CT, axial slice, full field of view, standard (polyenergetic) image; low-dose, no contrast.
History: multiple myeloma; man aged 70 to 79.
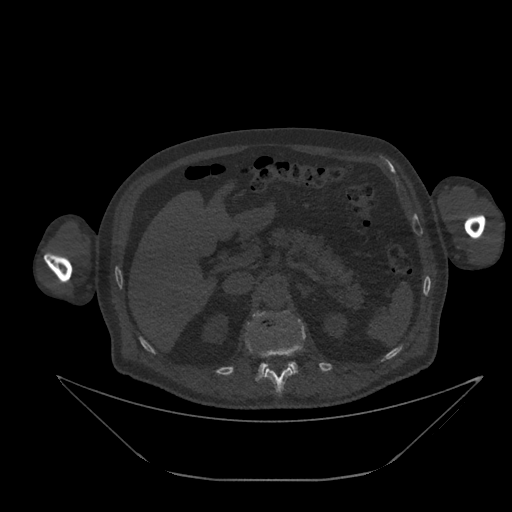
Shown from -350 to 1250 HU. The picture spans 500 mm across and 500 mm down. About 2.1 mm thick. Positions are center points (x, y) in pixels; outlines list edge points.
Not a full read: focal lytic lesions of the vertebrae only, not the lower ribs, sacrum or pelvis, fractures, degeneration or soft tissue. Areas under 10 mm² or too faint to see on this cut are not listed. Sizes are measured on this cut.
Region: thoracic and lumbar spine.
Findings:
No lytic lesion is recorded on this cut.